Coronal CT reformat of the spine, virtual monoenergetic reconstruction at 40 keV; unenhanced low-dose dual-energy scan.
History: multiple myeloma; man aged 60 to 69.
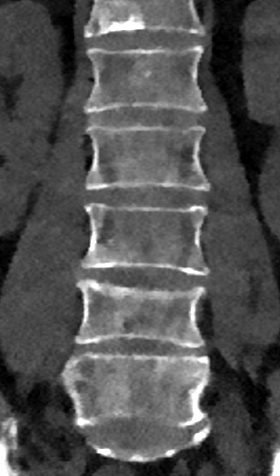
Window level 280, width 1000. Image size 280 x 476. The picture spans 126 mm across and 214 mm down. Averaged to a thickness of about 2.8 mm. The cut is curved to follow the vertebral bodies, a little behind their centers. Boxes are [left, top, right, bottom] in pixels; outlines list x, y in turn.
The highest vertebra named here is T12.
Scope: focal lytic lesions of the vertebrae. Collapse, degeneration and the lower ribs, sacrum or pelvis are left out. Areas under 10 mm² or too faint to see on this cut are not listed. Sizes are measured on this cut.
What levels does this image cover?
Vertebrae in view: T12 to L5.
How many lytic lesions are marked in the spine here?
Seven focal osteolytic lesions.
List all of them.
6 x 5 mm focal osteolytic lesion, at [101, 70, 112, 81].
16 x 8 mm focal osteolytic lesion, at [99, 151, 117, 182].
17 x 11 mm focal osteolytic lesion, outline [184, 145, 192, 148, 190, 156, 192, 163, 189, 169, 194, 173, 187, 177, 181, 177, 178, 167, 174, 165, 182, 159, 181, 156, 179, 154, 169, 154, 167, 152, 167, 148, 180, 150].
15 x 7 mm focal osteolytic lesion, at [97, 214, 114, 242].
15 x 7 mm focal osteolytic lesion, at [180, 220, 194, 253].
13 x 5 mm focal osteolytic lesion, at [124, 316, 152, 328].
6 x 5 mm focal osteolytic lesion, at [82, 364, 93, 376].